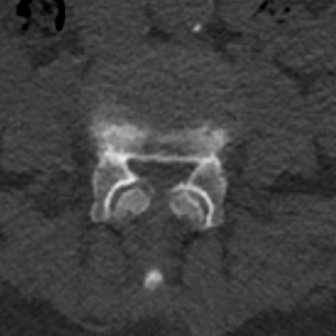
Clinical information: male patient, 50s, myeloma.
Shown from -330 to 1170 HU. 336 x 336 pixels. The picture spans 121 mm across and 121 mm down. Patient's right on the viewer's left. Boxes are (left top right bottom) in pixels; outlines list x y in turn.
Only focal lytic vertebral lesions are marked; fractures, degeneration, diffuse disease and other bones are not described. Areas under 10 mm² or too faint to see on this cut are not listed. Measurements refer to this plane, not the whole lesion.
Axial CT of the spine, zoomed in, conventional reconstruction; low-dose technique without contrast.
Region: lumbar spine.
Vertebra: (91 121 227 228).
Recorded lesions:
No lytic lesion is recorded on this cut.